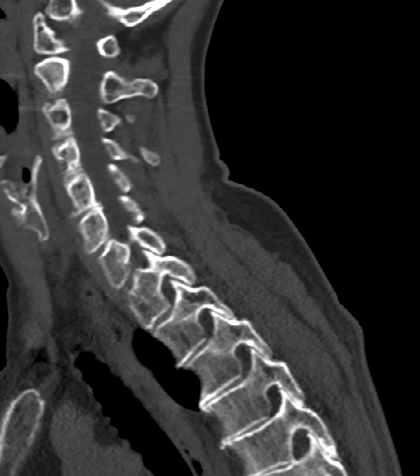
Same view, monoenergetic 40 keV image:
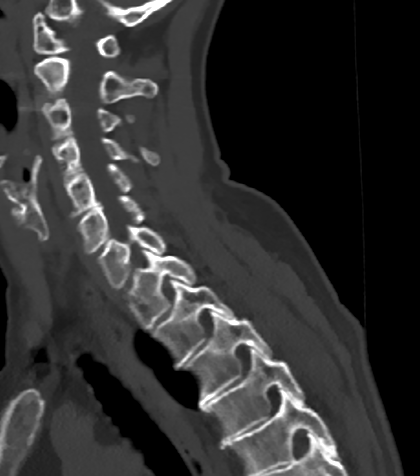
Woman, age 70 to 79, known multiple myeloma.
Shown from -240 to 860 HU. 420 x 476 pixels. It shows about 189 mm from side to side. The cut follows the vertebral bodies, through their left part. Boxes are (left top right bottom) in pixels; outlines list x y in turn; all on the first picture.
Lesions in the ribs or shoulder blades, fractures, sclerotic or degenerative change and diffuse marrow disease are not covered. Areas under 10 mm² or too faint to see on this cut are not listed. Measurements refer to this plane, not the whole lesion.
First image: spine CT, sagittal reformat, conventional reconstruction; non-contrast, dual-layer spectral CT.
The image shows C1 to T6.
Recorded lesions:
6 x 4 mm focal lytic lesion, at (53 111 66 120). 8 x 4 mm focal lytic lesion, at (137 304 150 318). 9 x 6 mm focal lytic lesion, at (172 334 189 349).
Total: three focal lytic lesions. Largest: 9 x 6 mm.